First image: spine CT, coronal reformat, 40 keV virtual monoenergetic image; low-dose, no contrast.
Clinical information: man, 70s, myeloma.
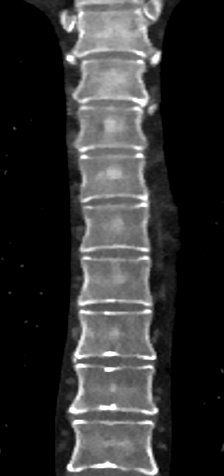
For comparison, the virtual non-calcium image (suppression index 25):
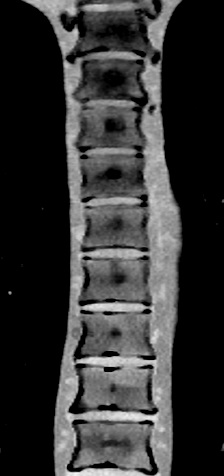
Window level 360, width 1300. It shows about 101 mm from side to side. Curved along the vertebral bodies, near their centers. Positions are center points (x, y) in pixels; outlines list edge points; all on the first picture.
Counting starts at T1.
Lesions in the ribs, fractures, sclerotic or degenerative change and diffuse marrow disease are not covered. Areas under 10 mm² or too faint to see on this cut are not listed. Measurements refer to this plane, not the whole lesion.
Vertebrae in view: T1 to T10.
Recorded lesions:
No lytic lesion is recorded on this cut.